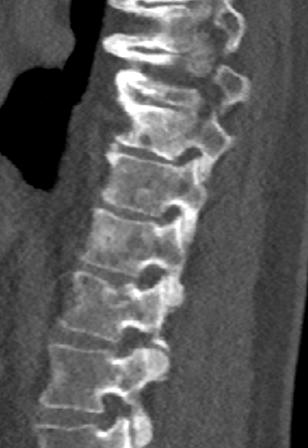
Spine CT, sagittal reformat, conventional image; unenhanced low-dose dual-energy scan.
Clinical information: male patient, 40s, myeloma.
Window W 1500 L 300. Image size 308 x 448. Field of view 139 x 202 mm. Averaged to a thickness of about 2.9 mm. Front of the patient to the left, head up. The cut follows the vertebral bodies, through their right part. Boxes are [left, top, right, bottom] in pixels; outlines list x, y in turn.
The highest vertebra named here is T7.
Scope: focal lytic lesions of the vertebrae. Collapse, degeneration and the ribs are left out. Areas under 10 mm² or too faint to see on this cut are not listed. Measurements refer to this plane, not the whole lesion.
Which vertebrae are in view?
The image shows T7 to L3.
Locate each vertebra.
T7: [112, 0, 189, 4]
T8: [103, 0, 244, 52]
T9: [107, 46, 249, 110]
T10: [116, 91, 232, 179]
T11: [103, 149, 208, 240]
T12: [79, 209, 185, 306]
L1: [60, 271, 169, 347]
L2: [40, 343, 168, 447]
L3: [34, 417, 132, 447]
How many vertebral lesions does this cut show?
Two focal osteolytic lesions.
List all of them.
- Focal osteolytic lesion, 4 mm, at [142, 136, 149, 143].
- Focal osteolytic lesion, 10 mm, at [125, 237, 141, 255].